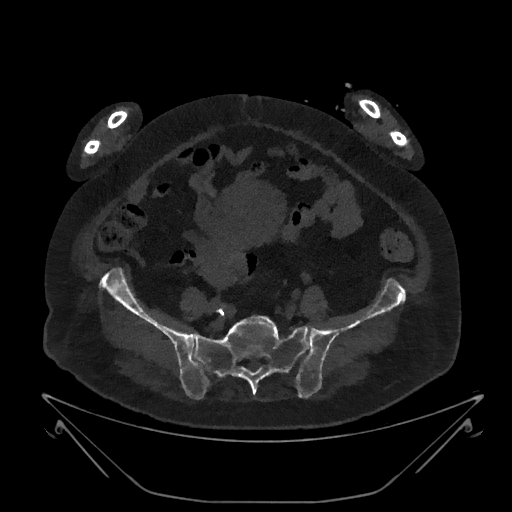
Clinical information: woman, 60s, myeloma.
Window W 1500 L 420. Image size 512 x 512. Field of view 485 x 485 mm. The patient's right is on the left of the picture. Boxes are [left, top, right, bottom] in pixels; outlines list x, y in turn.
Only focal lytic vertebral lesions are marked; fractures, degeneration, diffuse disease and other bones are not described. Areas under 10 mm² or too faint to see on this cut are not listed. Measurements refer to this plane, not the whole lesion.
CT, axial slice, full field of view, monoenergetic 40 keV image; non-contrast, dual-layer spectral CT.
The slice lies in the lumbar spine.
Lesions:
No lytic lesion was outlined on this cut.